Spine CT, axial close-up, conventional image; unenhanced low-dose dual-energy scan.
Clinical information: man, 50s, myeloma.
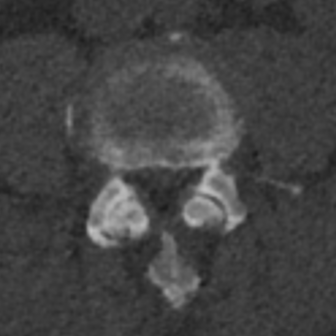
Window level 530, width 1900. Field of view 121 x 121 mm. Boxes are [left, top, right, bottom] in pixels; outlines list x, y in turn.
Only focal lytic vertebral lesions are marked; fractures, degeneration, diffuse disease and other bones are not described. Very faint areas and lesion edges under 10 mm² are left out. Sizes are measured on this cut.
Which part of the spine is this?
The slice lies in the lumbar spine.
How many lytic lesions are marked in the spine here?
No lytic lesion is recorded on this cut.